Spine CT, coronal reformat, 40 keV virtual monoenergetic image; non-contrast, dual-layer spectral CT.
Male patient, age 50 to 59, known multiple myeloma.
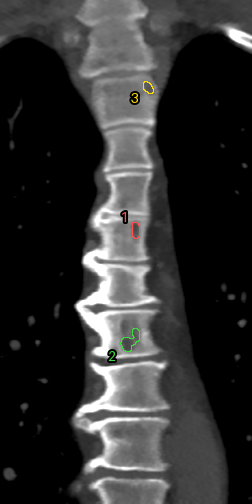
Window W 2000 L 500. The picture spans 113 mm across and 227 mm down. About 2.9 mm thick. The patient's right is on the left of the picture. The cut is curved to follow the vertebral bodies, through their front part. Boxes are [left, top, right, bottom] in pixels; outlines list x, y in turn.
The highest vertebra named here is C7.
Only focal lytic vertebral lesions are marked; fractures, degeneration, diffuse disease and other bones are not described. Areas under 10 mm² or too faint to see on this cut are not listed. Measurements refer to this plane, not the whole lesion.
Levels shown: C7 to T10.
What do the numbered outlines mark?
1. Focal lytic lesion, 7 x 2 mm, at [133, 223, 138, 237].
2. 11 x 6 mm focal lytic lesion, at [121, 329, 138, 350].
3. Focal lytic lesion, 6 x 3 mm, at [144, 82, 152, 92].